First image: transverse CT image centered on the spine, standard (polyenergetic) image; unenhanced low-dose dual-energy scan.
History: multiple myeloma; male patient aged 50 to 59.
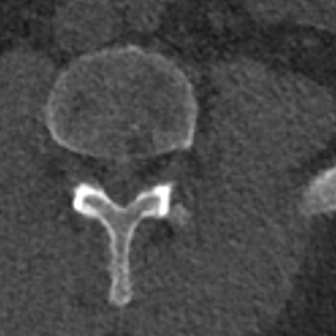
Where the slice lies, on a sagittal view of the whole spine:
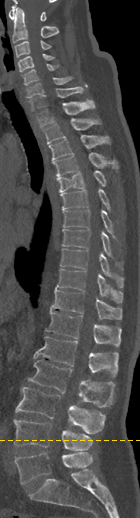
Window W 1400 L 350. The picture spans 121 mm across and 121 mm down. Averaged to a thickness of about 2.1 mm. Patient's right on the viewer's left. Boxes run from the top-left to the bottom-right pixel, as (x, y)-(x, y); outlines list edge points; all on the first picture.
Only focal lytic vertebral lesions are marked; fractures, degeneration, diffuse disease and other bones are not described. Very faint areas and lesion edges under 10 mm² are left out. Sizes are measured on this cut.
The slice passes through L4.
L4 lies at (44, 45)-(198, 305).
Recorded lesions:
No focal lytic lesion is marked on this image.